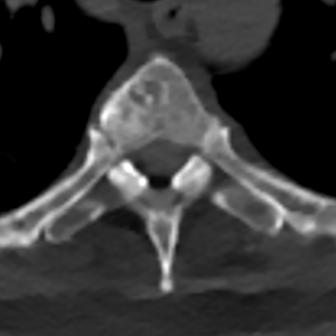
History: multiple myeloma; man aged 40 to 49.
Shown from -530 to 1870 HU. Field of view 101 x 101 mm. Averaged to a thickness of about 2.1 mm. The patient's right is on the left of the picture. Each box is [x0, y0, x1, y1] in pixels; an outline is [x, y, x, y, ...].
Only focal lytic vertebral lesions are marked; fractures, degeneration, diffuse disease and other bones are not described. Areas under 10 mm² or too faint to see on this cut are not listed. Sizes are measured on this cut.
Axial CT slice, enlarged on the vertebra, virtual monoenergetic reconstruction at 40 keV; low-dose technique without contrast.
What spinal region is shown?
Region: thoracic spine.
Levels in the slice: T4 and T5.
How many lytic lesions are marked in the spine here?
One focal lytic lesion.
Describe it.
7 mm focal lytic lesion, at [146, 81, 158, 101].